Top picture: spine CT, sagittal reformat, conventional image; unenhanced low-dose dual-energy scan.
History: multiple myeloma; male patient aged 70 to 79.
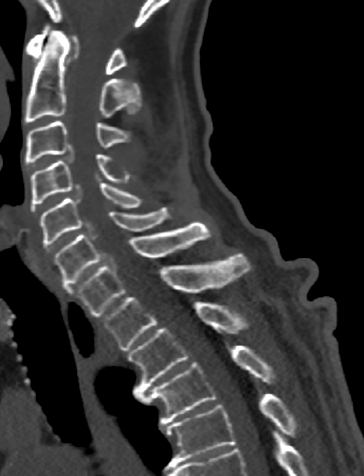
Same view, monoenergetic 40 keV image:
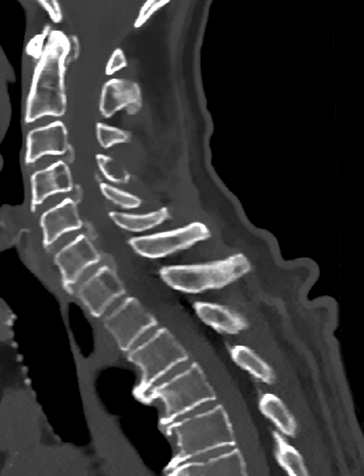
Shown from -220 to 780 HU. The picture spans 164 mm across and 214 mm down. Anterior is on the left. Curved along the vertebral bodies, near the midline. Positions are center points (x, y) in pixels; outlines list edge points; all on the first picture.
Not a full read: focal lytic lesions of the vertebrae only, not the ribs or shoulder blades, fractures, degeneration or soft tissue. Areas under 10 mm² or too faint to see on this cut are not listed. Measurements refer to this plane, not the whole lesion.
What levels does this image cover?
The image shows C1 to T5.
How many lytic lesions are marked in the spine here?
Five focal lytic lesions.
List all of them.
14 x 9 mm focal lytic lesion, outline (44, 75) (55, 75) (57, 77) (56, 86) (50, 85) (51, 82) (48, 79) (40, 83) (45, 89) (55, 91) (55, 104) (50, 103) (51, 99) (48, 93) (39, 92) (37, 90) (37, 83).
9 x 3 mm focal lytic lesion, at center (59, 138).
10 x 5 mm focal lytic lesion, at center (61, 176).
8 x 5 mm focal lytic lesion, at center (85, 249).
9 x 4 mm focal lytic lesion, at center (110, 281).